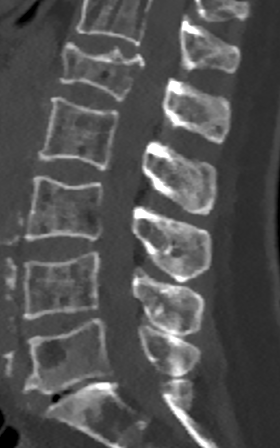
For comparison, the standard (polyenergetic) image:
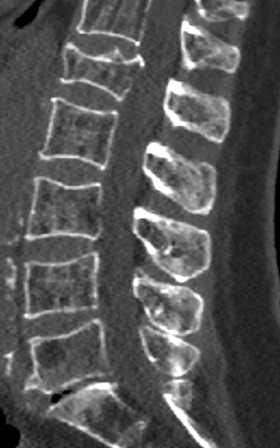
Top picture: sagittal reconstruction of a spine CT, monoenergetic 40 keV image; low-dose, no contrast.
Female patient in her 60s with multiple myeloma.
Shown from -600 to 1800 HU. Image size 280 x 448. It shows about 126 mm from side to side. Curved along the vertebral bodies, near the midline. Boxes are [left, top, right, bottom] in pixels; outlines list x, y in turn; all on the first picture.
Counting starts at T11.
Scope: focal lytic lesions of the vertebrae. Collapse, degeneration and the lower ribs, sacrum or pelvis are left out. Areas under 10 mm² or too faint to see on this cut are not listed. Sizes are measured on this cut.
Levels shown: T11 to L5.
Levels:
T11: [194, 0, 247, 20]
T12: [77, 0, 239, 72]
L1: [60, 43, 230, 142]
L2: [38, 98, 215, 213]
L3: [25, 177, 211, 281]
L4: [23, 252, 204, 334]
L5: [25, 318, 200, 393]
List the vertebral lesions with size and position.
- Lytic lesion, partly visible, seen as 2 separate areas, [86, 0, 106, 27] and [107, 1, 119, 27].
- Lytic lesion, 0.5 x 0.3 cm, at [68, 55, 74, 66].
- Lytic lesion, 0.4 x 0.3 cm, at [99, 71, 107, 79].
- Lytic lesion, 2.2 x 1.2 cm, seen as 4 separate areas, of which the first was measured, outline [100, 119, 112, 119, 113, 123, 106, 132, 106, 146, 102, 151, 104, 158, 95, 161, 93, 148, 86, 149, 82, 154, 77, 152, 82, 144, 95, 143, 97, 141, 97, 135, 100, 133, 97, 123], [75, 115, 89, 127], [55, 120, 63, 133] and [51, 142, 59, 151].
- Lytic lesion, 1.3 x 0.6 cm, seen as 2 separate areas, of which the first was measured, [40, 182, 52, 209] and [40, 222, 46, 231].
- Lytic lesion, 2.0 x 1.1 cm, seen as 3 separate areas, of which the first was measured, outline [34, 266, 39, 266, 43, 269, 43, 277, 37, 277, 35, 281, 44, 284, 47, 287, 54, 287, 51, 290, 54, 294, 52, 305, 47, 308, 41, 307, 40, 301, 34, 301, 32, 297, 32, 294, 37, 297, 40, 294, 40, 291, 38, 289, 31, 291, 29, 289, 29, 279], outline [72, 265, 78, 265, 76, 272, 80, 278, 79, 281, 89, 283, 89, 292, 87, 295, 90, 303, 88, 305, 84, 305, 78, 297, 81, 286, 76, 283, 77, 281, 73, 277, 71, 277] and [60, 293, 70, 305].
- Lytic lesion, 1.7 x 1.2 cm, at [38, 340, 69, 369].
- Lytic lesion, 1.7 x 0.6 cm, at [84, 327, 98, 363].
- Lytic lesion, 1.2 x 0.4 cm, at [149, 342, 163, 365].